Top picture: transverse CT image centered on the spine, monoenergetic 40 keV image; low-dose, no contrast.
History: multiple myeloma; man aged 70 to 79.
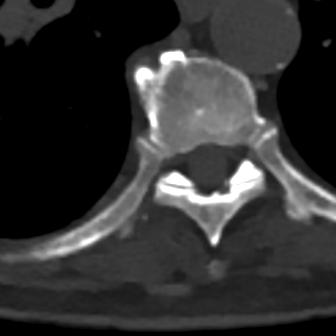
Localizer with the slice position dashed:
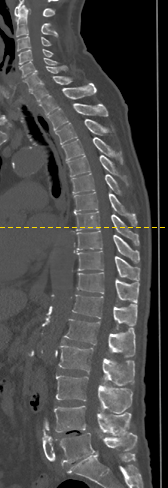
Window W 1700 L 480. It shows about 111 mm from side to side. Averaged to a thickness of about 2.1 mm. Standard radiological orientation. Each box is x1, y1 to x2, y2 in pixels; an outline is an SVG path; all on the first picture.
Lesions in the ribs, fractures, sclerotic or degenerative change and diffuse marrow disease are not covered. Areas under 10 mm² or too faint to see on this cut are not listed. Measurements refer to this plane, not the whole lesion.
The slice cuts parts of T8 and T9.
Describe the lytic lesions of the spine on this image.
No lytic lesion was outlined on this cut.